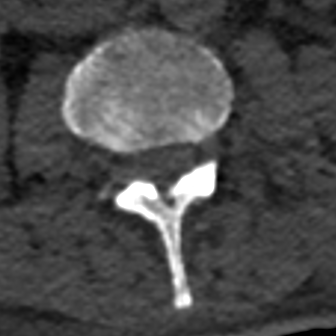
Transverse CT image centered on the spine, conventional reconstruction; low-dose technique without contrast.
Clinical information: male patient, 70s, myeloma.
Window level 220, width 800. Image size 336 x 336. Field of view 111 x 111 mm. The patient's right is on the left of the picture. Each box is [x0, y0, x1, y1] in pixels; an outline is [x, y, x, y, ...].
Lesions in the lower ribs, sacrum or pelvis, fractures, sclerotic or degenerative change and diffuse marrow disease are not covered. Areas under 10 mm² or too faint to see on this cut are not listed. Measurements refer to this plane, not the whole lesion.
The slice lies in the lumbar spine.
Vertebra: [63, 30, 233, 307].
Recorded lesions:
No lytic lesion was outlined on this cut.